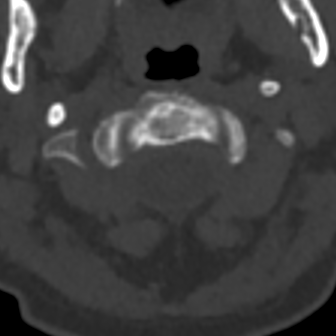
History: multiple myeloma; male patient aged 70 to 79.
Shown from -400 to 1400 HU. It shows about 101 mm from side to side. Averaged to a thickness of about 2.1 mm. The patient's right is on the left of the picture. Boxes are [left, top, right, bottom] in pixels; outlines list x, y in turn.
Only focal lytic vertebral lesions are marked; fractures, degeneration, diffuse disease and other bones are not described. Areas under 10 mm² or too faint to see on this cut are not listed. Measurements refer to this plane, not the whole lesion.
Axial CT of the spine, zoomed in, standard (polyenergetic) image; unenhanced low-dose dual-energy scan.
The slice cuts parts of C1 and C2.
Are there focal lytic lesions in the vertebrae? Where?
No lytic lesion is recorded on this cut.